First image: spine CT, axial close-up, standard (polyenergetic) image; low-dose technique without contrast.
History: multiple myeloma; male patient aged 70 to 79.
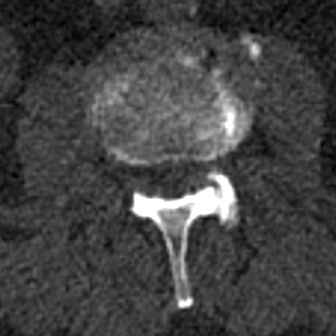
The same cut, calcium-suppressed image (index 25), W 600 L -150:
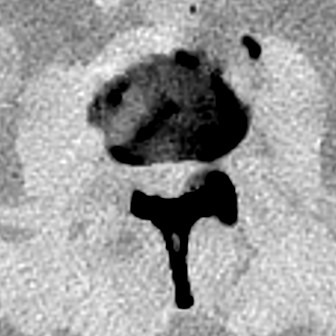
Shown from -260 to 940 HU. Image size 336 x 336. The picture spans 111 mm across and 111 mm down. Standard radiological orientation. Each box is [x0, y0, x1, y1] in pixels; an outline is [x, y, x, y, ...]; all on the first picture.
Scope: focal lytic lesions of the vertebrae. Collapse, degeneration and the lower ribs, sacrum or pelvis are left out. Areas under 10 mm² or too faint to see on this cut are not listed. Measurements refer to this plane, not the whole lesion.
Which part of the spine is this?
Region: lumbar spine.
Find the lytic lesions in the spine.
No lytic lesion is recorded on this cut.